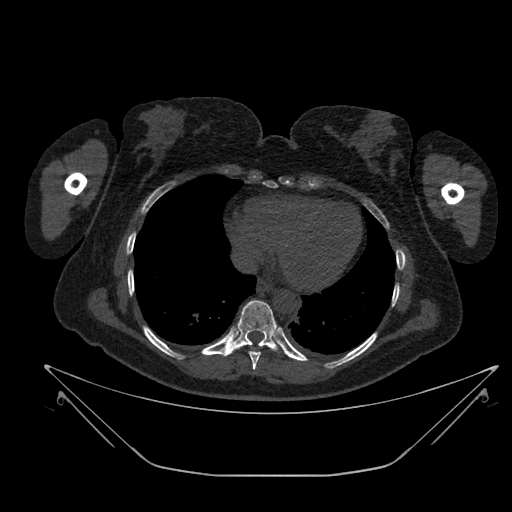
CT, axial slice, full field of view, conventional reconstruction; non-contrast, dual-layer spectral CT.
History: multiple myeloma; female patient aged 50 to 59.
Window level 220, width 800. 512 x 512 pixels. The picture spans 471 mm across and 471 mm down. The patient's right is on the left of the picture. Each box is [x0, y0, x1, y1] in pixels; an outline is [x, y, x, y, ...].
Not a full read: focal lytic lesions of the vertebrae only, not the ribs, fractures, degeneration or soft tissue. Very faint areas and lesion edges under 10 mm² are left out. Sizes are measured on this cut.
Region: thoracic spine.
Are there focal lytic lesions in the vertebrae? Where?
No lytic lesion is recorded on this cut.